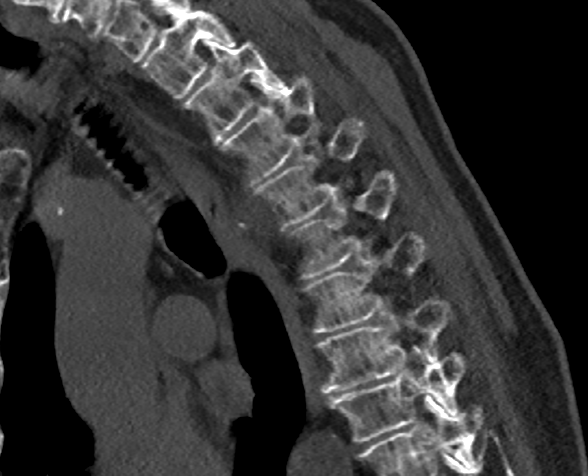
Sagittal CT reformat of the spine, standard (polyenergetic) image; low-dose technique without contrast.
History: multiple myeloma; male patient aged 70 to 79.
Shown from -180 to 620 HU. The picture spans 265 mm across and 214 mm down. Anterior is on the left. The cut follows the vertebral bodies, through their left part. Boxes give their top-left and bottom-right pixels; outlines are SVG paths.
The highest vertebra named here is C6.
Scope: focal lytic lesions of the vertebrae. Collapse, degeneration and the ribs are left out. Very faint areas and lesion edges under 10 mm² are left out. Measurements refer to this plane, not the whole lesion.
Levels shown: C6 to T11.
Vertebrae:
C6: x1=14 y1=0 x2=63 y2=21
C7: x1=62 y1=0 x2=110 y2=38
T1: x1=104 y1=0 x2=189 y2=61
T2: x1=142 y1=8 x2=235 y2=98
T3: x1=186 y1=41 x2=282 y2=141
T4: x1=223 y1=76 x2=313 y2=180
T5: x1=256 y1=120 x2=363 y2=222
T6: x1=296 y1=171 x2=396 y2=276
T7: x1=307 y1=233 x2=425 y2=331
T8: x1=318 y1=299 x2=448 y2=390
T9: x1=329 y1=349 x2=465 y2=441
T10: x1=361 y1=397 x2=497 y2=475
T11: x1=444 y1=444 x2=512 y2=475
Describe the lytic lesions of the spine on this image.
Lytic lesion, 7 by 5 mm, at x1=84 y1=18 x2=95 y2=32. Lytic lesion, 7 by 5 mm, at x1=123 y1=41 x2=137 y2=54. Lytic lesion, 7 by 4 mm, at x1=170 y1=33 x2=180 y2=46. Lytic lesion, 6 by 5 mm, at x1=179 y1=70 x2=189 y2=82. Lytic lesion, 10 by 6 mm, seen as 2 separate areas, of which the first was measured, x1=214 y1=105 x2=234 y2=120 and x1=231 y1=92 x2=243 y2=106. 8 by 6 mm lytic lesion, at x1=396 y1=252 x2=408 y2=268. Lytic lesion, 5 by 2 mm, at x1=420 y1=313 x2=430 y2=318. 6 by 4 mm lytic lesion, at x1=401 y1=384 x2=410 y2=394. Lytic lesion, partly visible, at x1=479 y1=456 x2=506 y2=475.
Summary: nine lytic lesions.